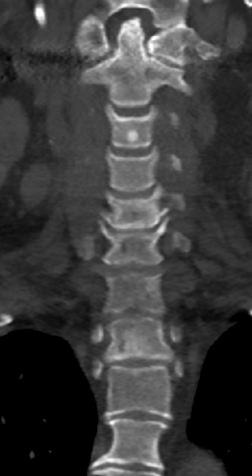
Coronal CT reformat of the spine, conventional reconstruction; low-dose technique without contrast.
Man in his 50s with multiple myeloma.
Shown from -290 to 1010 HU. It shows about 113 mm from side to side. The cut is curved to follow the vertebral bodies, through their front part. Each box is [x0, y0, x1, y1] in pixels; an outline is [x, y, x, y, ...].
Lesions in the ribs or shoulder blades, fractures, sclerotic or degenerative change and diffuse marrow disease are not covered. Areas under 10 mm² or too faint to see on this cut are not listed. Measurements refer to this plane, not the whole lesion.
Levels shown: C1 to T4.
Findings:
9 mm osteolytic lesion, at [116, 331, 124, 350].
Summary: one osteolytic lesion.